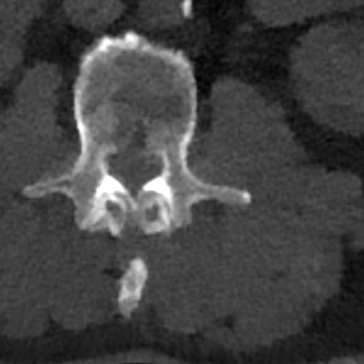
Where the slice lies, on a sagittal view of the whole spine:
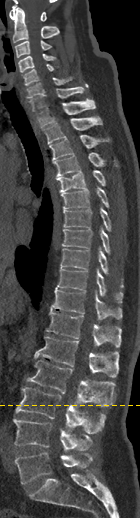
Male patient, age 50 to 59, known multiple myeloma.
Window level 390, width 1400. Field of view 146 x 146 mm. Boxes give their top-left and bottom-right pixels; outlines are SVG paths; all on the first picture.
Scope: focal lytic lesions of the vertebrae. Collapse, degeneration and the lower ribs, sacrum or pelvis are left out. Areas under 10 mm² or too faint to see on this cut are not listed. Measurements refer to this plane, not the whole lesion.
Top picture: spine CT, axial close-up, virtual monoenergetic reconstruction at 40 keV; low-dose technique without contrast.
Levels in the slice: L2 and L3.
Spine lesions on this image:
No lytic lesion is recorded on this cut.